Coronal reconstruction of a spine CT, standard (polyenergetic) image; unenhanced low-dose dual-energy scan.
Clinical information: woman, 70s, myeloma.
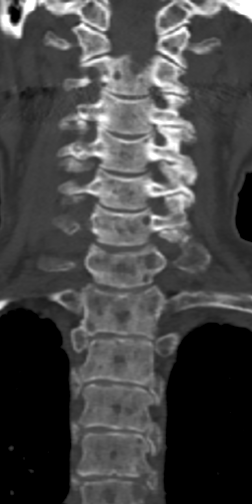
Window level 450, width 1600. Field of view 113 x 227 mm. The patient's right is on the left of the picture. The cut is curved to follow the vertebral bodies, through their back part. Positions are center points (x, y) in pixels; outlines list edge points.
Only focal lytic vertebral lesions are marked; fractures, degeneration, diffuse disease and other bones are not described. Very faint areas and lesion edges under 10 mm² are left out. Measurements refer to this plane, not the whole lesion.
Levels shown: C1 to T5.
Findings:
[{"label": "focal osteolytic lesion", "size": "0.6 x 0.4 cm", "location": "center (149, 261)"},
{"label": "focal osteolytic lesion", "size": "partly visible", "location": "center (108, 495)"},
{"label": "focal osteolytic lesion", "size": "0.7 x 0.5 cm", "location": "center (137, 490)"}]